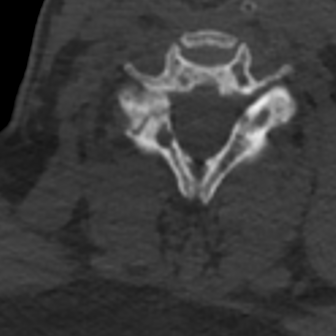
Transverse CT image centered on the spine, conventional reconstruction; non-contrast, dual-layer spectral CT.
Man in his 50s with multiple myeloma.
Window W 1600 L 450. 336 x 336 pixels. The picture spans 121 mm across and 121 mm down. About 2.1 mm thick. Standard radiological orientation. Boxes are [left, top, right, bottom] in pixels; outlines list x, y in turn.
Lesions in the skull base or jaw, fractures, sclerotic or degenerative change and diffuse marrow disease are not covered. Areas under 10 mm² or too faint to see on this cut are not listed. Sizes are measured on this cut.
The slice lies in the cervical spine.
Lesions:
- 5 x 2 mm focal osteolytic lesion, at [200, 86, 214, 92].
- 7 x 4 mm focal osteolytic lesion, at [233, 65, 245, 82].